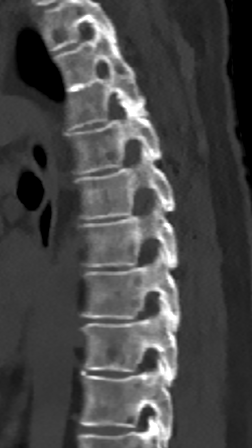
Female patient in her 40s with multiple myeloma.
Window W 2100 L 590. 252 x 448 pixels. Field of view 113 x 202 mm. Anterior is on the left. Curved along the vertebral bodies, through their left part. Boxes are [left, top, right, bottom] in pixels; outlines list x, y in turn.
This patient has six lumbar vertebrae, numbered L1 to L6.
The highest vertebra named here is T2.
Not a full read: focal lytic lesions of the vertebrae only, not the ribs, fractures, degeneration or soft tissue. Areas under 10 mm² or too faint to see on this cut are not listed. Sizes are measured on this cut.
Spine CT, sagittal reformat, 40 keV virtual monoenergetic image; non-contrast, dual-layer spectral CT.
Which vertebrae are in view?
The image shows T2 to T11.
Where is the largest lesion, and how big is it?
15 x 10 mm lytic lesion, at [105, 333, 128, 360].
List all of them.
8 x 7 mm lytic lesion, at [53, 26, 67, 42].
4 x 3 mm lytic lesion, at [67, 62, 74, 70].
11 x 6 mm lytic lesion, in 2 parts (size of the first), [88, 142, 102, 163] and [106, 151, 114, 159].
15 x 10 mm lytic lesion, at [105, 333, 128, 360].